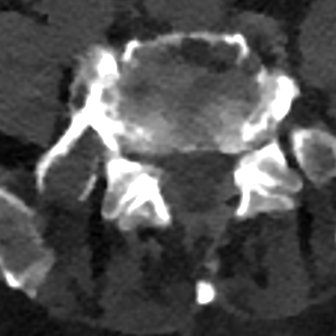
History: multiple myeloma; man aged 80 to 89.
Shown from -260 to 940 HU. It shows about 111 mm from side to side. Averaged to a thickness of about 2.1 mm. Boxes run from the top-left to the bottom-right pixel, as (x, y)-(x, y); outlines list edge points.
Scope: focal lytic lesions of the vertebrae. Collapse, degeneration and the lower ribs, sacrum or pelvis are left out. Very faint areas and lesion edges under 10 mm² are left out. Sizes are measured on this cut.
Axial CT slice, enlarged on the vertebra, 40 keV virtual monoenergetic image; low-dose technique without contrast.
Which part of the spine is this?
Lumbar spine.
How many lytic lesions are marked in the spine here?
Three osteolytic lesions.
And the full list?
- 8 x 4 mm osteolytic lesion, at (73, 85)-(86, 108).
- 4 x 3 mm osteolytic lesion, at (135, 82)-(148, 92).
- 21 x 9 mm osteolytic lesion, outline (185, 38) (206, 41) (210, 46) (210, 51) (220, 61) (227, 62) (230, 68) (224, 72) (218, 72) (207, 66) (200, 66) (185, 60) (180, 55) (170, 57) (170, 47) (180, 46).